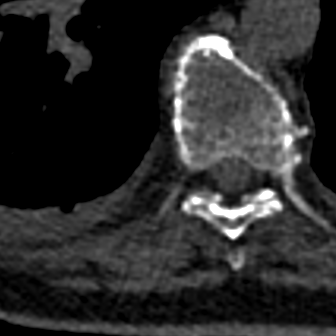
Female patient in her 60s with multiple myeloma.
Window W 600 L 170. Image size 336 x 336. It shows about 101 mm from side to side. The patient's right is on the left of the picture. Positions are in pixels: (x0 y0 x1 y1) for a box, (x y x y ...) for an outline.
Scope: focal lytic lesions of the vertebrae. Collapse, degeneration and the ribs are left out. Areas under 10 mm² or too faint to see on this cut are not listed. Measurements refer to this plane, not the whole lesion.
Axial CT slice, enlarged on the vertebra, conventional image; low-dose technique without contrast.
The slice lies in the thoracic spine.
Vertebra: (175 37 291 238).
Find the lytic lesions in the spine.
Focal osteolytic lesion, 24 x 20 mm, outline (197 54 210 62 217 57 230 63 262 89 262 95 245 112 239 112 223 127 191 117 188 101 193 99 194 93 188 89 188 67 197 63).
Total: one focal osteolytic lesion.